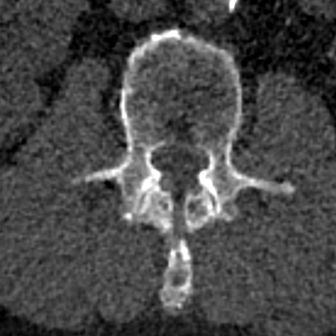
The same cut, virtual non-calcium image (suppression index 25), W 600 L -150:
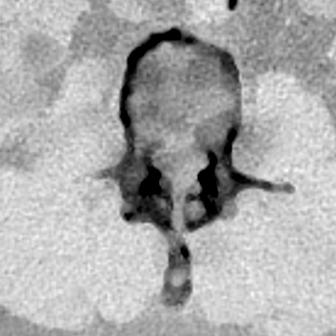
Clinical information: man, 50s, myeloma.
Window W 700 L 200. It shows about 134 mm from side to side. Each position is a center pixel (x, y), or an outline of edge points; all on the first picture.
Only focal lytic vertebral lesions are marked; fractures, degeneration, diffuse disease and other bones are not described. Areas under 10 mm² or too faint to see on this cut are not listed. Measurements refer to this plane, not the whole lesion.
First image: axial CT slice, enlarged on the vertebra, conventional image; unenhanced low-dose dual-energy scan.
Region: lumbar spine.
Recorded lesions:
No lytic lesion is recorded on this cut.